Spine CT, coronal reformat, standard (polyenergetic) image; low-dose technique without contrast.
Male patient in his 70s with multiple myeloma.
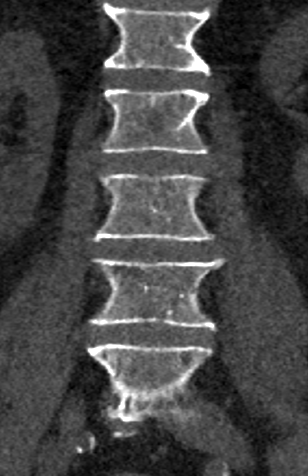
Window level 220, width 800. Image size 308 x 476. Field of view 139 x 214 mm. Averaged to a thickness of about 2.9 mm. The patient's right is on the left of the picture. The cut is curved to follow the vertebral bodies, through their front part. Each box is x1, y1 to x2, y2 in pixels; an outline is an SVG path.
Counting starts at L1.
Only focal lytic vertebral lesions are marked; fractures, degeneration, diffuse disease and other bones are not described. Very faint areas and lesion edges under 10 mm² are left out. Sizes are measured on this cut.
Vertebrae in view: L1 to L5.
Vertebrae:
L1: x1=103 y1=4 x2=209 y2=73; L2: x1=102 y1=89 x2=209 y2=154; L3: x1=95 y1=174 x2=211 y2=241; L4: x1=91 y1=260 x2=222 y2=328; L5: x1=88 y1=344 x2=211 y2=421
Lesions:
[{"label": "lytic lesion", "size": "10 mm", "location": "x1=147 y1=110 x2=163 y2=131"},
{"label": "lytic lesion", "size": "13 mm", "location": "x1=114 y1=266 x2=141 y2=276"},
{"label": "lytic lesion", "size": "6 mm", "location": "x1=182 y1=353 x2=190 y2=364"}]